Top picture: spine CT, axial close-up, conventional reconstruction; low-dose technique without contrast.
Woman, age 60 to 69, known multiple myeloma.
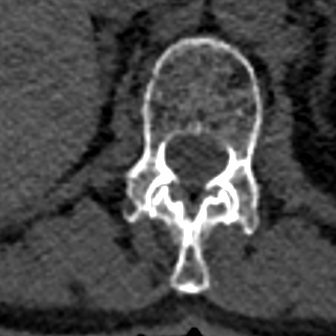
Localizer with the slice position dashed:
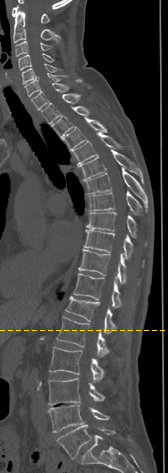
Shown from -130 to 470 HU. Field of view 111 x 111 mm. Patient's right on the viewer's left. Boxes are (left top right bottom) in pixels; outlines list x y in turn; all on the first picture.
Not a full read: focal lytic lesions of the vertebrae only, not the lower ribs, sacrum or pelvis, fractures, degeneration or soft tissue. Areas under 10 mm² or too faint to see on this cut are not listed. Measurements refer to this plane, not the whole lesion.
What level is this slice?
Levels in the slice: T12 and L1.
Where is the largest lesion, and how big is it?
1.5 x 1.1 cm lytic lesion, outline (226 53 231 54 246 69 250 79 245 88 234 88 223 97 215 92 212 84 220 74 229 76 233 71 230 64 224 60).
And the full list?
1.0 x 0.7 cm lytic lesion, outline (156 102 167 107 175 105 175 108 164 114 160 126 153 125 155 113 150 107).
1.5 x 1.1 cm lytic lesion, outline (226 53 231 54 246 69 250 79 245 88 234 88 223 97 215 92 212 84 220 74 229 76 233 71 230 64 224 60).